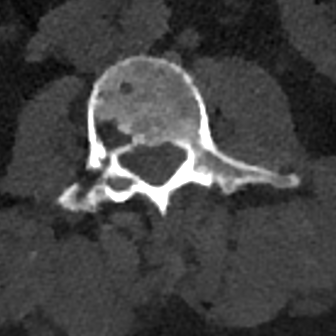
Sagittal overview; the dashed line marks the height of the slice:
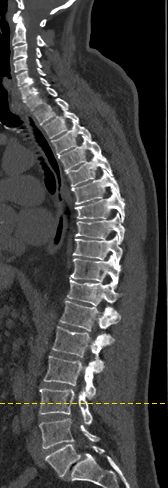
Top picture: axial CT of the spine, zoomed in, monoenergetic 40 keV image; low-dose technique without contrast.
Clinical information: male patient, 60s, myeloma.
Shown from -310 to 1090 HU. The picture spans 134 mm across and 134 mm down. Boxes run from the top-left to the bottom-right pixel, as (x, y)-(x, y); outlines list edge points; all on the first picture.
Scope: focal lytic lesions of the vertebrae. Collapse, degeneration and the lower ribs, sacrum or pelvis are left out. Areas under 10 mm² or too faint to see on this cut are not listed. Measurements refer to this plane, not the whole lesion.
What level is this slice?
This is L3.
The vertebra's cross-section is at (59, 56)-(299, 212).
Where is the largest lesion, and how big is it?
15 x 9 mm focal lytic lesion, in 3 parts (size of the first), (96, 120)-(131, 148), outline (86, 171) (101, 171) (102, 174) (77, 199) (76, 194) (81, 188) (81, 181) and (108, 178)-(131, 189).
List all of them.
15 x 9 mm focal lytic lesion, in 3 parts (size of the first), (96, 120)-(131, 148), outline (86, 171) (101, 171) (102, 174) (77, 199) (76, 194) (81, 188) (81, 181) and (108, 178)-(131, 189).
5 x 4 mm focal lytic lesion, at (120, 83)-(131, 92).